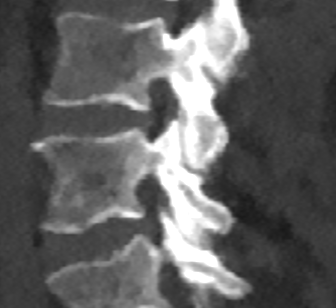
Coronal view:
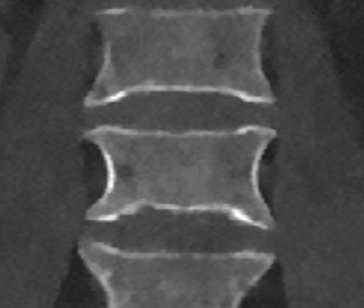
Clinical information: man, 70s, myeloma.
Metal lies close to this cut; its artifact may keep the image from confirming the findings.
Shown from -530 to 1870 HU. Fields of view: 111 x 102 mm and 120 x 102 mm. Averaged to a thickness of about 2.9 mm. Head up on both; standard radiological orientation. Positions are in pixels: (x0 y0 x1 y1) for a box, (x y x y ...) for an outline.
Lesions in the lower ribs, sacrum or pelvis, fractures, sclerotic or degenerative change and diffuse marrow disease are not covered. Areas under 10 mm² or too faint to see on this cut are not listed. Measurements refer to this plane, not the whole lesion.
Sagittal and coronal CT close-ups of one vertebra, monoenergetic 40 keV image; non-contrast, dual-layer spectral CT.
Region: lumbar spine.
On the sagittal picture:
Osteolytic lesion, 0.7 x 0.5 cm, at (84 173 103 187).
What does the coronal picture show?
Osteolytic lesion, 0.7 x 0.5 cm, at (114 164 133 180).
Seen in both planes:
Sagittal (84 173 103 187) matches coronal (114 164 133 180); AP 6 mm, transverse 6 mm, craniocaudal 5 mm.